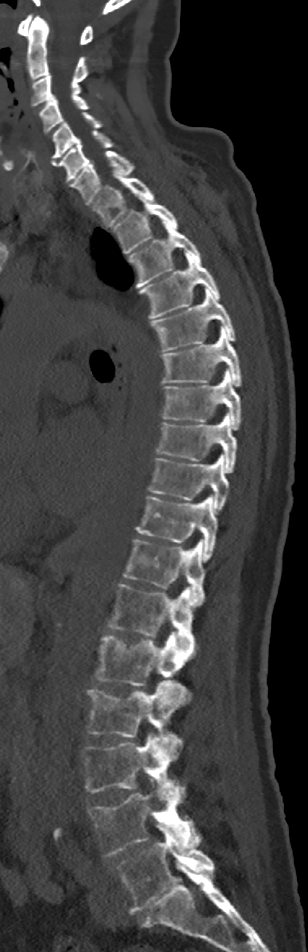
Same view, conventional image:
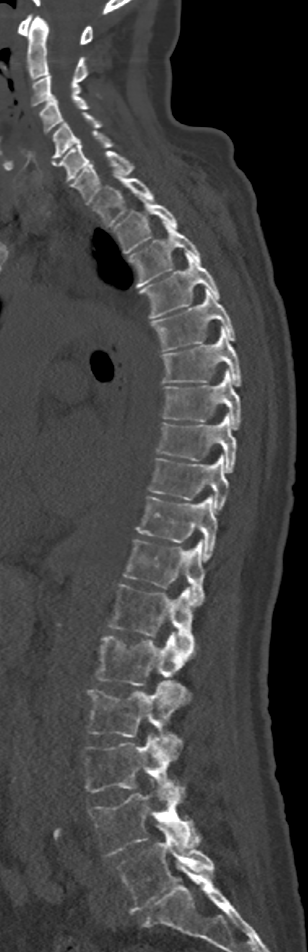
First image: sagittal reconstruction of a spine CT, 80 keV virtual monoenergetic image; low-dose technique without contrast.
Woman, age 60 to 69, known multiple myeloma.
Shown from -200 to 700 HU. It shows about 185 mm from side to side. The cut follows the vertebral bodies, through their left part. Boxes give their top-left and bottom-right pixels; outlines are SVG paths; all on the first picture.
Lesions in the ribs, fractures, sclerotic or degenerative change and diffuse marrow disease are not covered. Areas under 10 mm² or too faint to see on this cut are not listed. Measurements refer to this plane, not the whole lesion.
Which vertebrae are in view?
The image shows C1 to L5.
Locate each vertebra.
C1: x1=18 y1=14 x2=91 y2=43; C2: x1=27 y1=16 x2=87 y2=81; C3: x1=31 y1=75 x2=80 y2=104; C4: x1=39 y1=95 x2=87 y2=133; C5: x1=52 y1=112 x2=101 y2=158; C6: x1=52 y1=130 x2=111 y2=180; C7: x1=70 y1=150 x2=132 y2=204; T1: x1=92 y1=175 x2=153 y2=226; T2: x1=114 y1=198 x2=176 y2=253; T3: x1=128 y1=224 x2=201 y2=286; T4: x1=141 y1=253 x2=218 y2=318; T5: x1=151 y1=289 x2=235 y2=351; T6: x1=162 y1=327 x2=240 y2=385; T7: x1=162 y1=370 x2=240 y2=429; T8: x1=156 y1=414 x2=236 y2=472; T9: x1=148 y1=455 x2=228 y2=510; T10: x1=137 y1=496 x2=217 y2=560; T11: x1=124 y1=539 x2=205 y2=605; T12: x1=109 y1=584 x2=194 y2=658; L1: x1=96 y1=632 x2=185 y2=685; L2: x1=88 y1=681 x2=189 y2=738; L3: x1=83 y1=734 x2=181 y2=791; L4: x1=88 y1=787 x2=199 y2=855; L5: x1=117 y1=827 x2=214 y2=909
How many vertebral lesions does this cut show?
Eleven lytic lesions.
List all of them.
- 7 x 6 mm lytic lesion, at x1=109 y1=208 x2=119 y2=217.
- 10 x 6 mm lytic lesion, at x1=141 y1=254 x2=154 y2=267.
- 6 x 4 mm lytic lesion, in 2 parts (size of the first), x1=172 y1=357 x2=178 y2=366 and x1=172 y1=372 x2=176 y2=379.
- 5 x 3 mm lytic lesion, at x1=179 y1=472 x2=185 y2=478.
- 8 x 7 mm lytic lesion, at x1=118 y1=615 x2=130 y2=627.
- 10 x 6 mm lytic lesion, at x1=122 y1=592 x2=137 y2=601.
- 8 x 4 mm lytic lesion, at x1=107 y1=646 x2=113 y2=659.
- 10 x 7 mm lytic lesion, at x1=95 y1=715 x2=106 y2=729.
- 29 x 23 mm lytic lesion, outline M88 750L105 751L108 757L114 760L119 755L122 758H126L129 765V771L123 774L124 777L117 776L115 778L116 781L114 782H104L98 787H93V781L105 782L112 778L115 773L112 765L108 766L107 774L97 770H91L89 766L91 757L85 753Z.
- 17 x 10 mm lytic lesion, at x1=116 y1=805 x2=140 y2=822.
- 6 x 4 mm lytic lesion, at x1=146 y1=868 x2=153 y2=875.